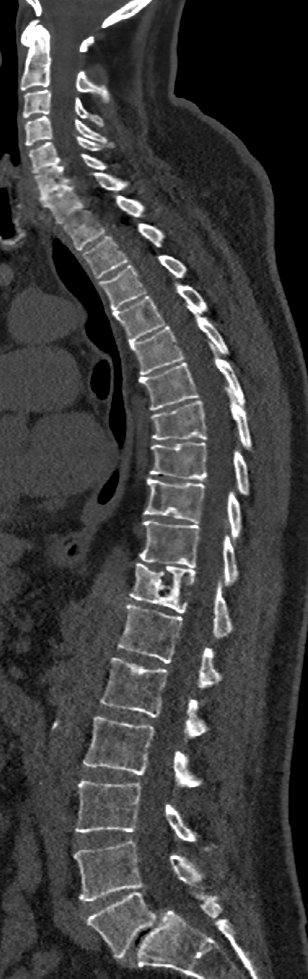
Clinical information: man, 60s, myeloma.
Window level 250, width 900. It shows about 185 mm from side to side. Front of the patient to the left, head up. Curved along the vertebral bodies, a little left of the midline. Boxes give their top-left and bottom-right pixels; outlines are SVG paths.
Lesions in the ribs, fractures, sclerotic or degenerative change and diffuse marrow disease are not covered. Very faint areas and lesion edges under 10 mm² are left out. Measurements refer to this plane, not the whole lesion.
Sagittal reconstruction of a spine CT, conventional reconstruction; unenhanced low-dose dual-energy scan.
Levels shown: C1 to L5.
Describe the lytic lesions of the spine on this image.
Osteolytic lesion, 5 x 3 mm, at x1=41 y1=73 x2=45 y2=81. 8 x 6 mm osteolytic lesion, at x1=142 y1=308 x2=152 y2=319. 14 x 6 mm osteolytic lesion, at x1=152 y1=486 x2=161 y2=509; attenuation near 20 HU. Osteolytic lesion, 10 x 3 mm, at x1=180 y1=580 x2=185 y2=596.
Total: four osteolytic lesions. Largest: 14 x 6 mm.